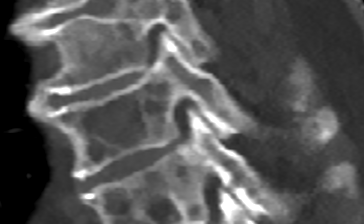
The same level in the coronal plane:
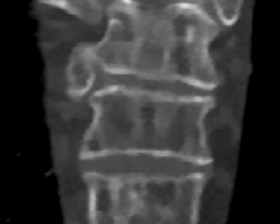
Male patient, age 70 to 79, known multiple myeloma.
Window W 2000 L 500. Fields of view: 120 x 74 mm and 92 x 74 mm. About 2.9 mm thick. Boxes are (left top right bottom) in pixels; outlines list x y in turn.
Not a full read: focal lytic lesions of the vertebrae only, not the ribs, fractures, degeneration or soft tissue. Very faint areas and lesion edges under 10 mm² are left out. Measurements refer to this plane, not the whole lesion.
Spine CT, one level in sagittal and coronal reformats, 40 keV virtual monoenergetic image; unenhanced low-dose dual-energy scan.
Thoracic spine.
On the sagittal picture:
Focal lytic lesion, 18 x 13 mm, outline (95 108 106 109 100 123 102 126 112 125 123 131 123 137 118 140 111 140 100 135 95 137 105 147 102 157 96 161 89 155 90 142 83 126 83 114). 6 x 4 mm focal lytic lesion, in 2 parts (size of the first), (145 101 161 114) and (129 106 141 122). Partly shown focal lytic lesion, in 3 parts, outline (152 197 167 199 176 217 166 223 157 223 151 219 145 211), (107 200 129 214) and (115 217 137 223).
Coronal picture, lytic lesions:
8 x 7 mm focal lytic lesion, outline (123 20 130 21 133 38 127 41 112 39 111 33 119 31). Focal lytic lesion, 10 x 6 mm, in 2 parts (size of the first), outline (181 42 186 46 184 56 189 59 186 64 189 70 186 73 177 71 178 66 171 57) and (173 15 186 35). 10 x 6 mm focal lytic lesion, outline (114 106 118 106 132 123 126 134 117 133 110 120 109 115). 15 x 7 mm focal lytic lesion, in 2 parts (size of the first), outline (180 107 186 110 189 131 183 144 174 150 162 146 161 141 166 137 173 117) and (143 107 151 138). Partly shown focal lytic lesion, outline (102 185 109 195 106 213 112 219 112 223 101 223 104 215 99 209 99 190). Focal lytic lesion, 9 x 7 mm, outline (167 182 174 184 172 191 174 196 169 203 161 204 151 200 148 185).